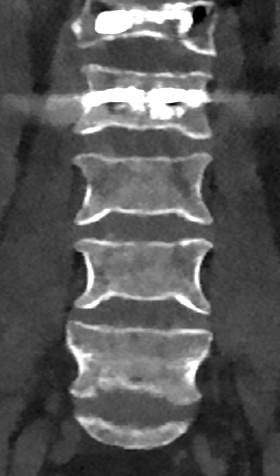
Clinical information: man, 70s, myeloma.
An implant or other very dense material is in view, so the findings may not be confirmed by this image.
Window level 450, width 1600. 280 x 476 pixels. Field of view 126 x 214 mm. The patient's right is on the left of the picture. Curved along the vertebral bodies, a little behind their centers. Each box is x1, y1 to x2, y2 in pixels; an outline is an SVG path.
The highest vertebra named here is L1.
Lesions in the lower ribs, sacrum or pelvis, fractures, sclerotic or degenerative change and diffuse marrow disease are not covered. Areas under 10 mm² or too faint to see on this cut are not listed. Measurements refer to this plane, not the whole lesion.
Spine CT, coronal reformat, virtual monoenergetic reconstruction at 40 keV; unenhanced low-dose dual-energy scan.
The image shows L1 to L5.
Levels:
L1: x1=74 y1=0 x2=216 y2=54; L2: x1=76 y1=64 x2=211 y2=138; L3: x1=74 y1=154 x2=212 y2=224; L4: x1=74 y1=239 x2=212 y2=314; L5: x1=65 y1=322 x2=212 y2=403
Findings:
Lytic lesion, 9 x 5 mm, seen as 2 separate areas, of which the first was measured, x1=178 y1=180 x2=190 y2=197 and x1=172 y1=163 x2=181 y2=175.